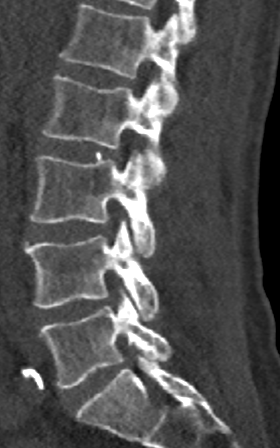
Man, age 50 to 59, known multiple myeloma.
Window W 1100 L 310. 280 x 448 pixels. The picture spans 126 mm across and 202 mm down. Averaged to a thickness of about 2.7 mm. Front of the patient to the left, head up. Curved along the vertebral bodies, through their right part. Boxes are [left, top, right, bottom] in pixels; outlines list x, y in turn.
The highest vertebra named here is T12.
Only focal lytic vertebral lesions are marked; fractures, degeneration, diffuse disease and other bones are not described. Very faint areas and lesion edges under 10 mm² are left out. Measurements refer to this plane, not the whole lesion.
Sagittal reconstruction of a spine CT, conventional image; low-dose technique without contrast.
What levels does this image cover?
Vertebrae in view: T12 to L5.
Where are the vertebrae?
T12: [119, 0, 196, 41]
L1: [59, 4, 178, 105]
L2: [43, 75, 167, 180]
L3: [29, 152, 156, 255]
L4: [25, 222, 158, 320]
L5: [41, 296, 170, 387]
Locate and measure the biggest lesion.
Osteolytic lesion, 12 x 5 mm, at [92, 170, 103, 195]; mean about 60 HU.